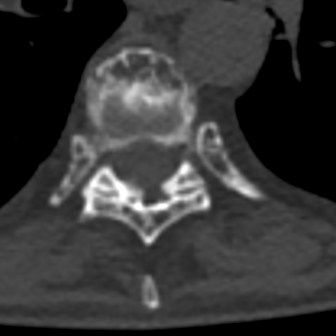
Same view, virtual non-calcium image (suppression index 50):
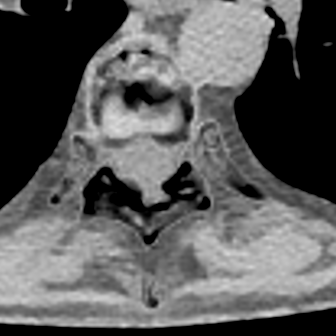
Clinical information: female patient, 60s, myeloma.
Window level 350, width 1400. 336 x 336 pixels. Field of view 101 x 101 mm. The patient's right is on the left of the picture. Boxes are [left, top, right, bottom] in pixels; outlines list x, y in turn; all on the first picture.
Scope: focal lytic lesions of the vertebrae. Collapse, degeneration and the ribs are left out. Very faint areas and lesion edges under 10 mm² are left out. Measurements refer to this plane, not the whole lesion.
Top picture: axial CT of the spine, zoomed in, conventional reconstruction; low-dose, no contrast.
Thoracic spine.
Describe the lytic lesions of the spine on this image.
Focal lytic lesion, 11 by 6 mm, seen as 2 separate areas, of which the first was measured, [113, 54, 147, 79] and outline [159, 61, 163, 61, 170, 74, 180, 82, 177, 87, 155, 71, 155, 65].
Summary: one focal lytic lesion.